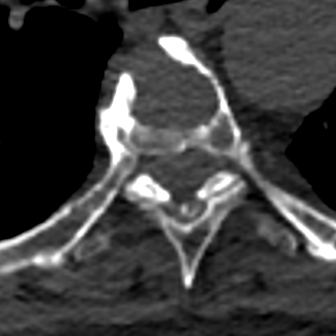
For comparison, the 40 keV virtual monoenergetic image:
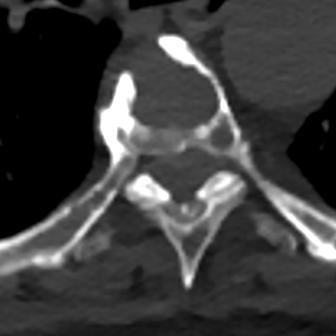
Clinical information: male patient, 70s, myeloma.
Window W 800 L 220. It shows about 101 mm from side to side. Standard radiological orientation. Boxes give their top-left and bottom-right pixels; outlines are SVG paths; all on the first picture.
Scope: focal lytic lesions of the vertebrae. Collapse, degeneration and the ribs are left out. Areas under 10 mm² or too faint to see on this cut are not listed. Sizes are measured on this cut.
First image: spine CT, axial close-up, conventional image; low-dose, no contrast.
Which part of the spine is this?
The slice lies in the thoracic spine.
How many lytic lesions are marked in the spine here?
Two focal lytic lesions.
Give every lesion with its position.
Focal lytic lesion, 29 mm, outline M139 57H165L194 68L210 81L217 96L216 111L192 128L143 124L133 113Z.
Focal lytic lesion, 7 mm, at x1=211 y1=126 x2=232 y2=146.